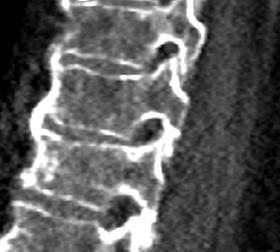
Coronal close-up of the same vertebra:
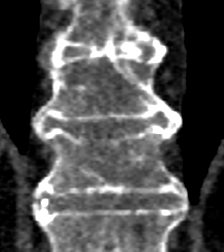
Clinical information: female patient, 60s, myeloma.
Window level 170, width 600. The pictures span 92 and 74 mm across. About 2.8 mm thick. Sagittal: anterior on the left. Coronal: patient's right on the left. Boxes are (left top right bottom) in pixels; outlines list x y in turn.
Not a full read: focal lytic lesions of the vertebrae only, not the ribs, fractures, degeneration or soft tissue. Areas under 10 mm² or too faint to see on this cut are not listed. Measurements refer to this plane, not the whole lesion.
Two enlarged CT reformats of a vertebra, sagittal then coronal, standard (polyenergetic) image; non-contrast, dual-layer spectral CT.
Region: thoracic spine.
The pictures are centered on T10. Also in view: T9, T11 and T12.
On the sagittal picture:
- Osteolytic lesion, 1.4 x 0.7 cm, outline (99 10 111 16 111 26 107 31 87 38 81 45 78 42 81 23 95 17).
- Osteolytic lesion, 1.6 x 1.1 cm, seen as 3 separate areas, of which the first was measured, (81 75 120 110), (63 70 77 92) and (75 107 88 120).
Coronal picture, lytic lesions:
- Osteolytic lesion, partly visible, at (82 0 112 37).
- Osteolytic lesion, 2.3 x 1.5 cm, seen as 2 separate areas, of which the first was measured, (67 59 135 111) and (136 64 147 78).